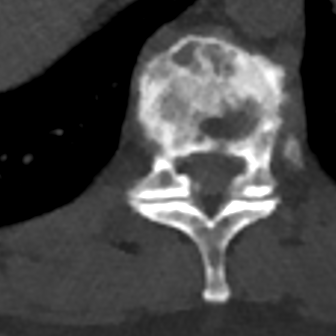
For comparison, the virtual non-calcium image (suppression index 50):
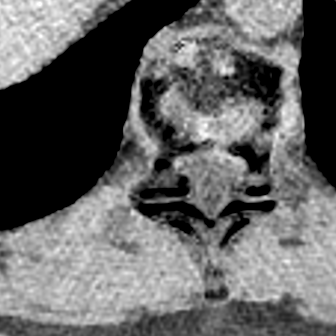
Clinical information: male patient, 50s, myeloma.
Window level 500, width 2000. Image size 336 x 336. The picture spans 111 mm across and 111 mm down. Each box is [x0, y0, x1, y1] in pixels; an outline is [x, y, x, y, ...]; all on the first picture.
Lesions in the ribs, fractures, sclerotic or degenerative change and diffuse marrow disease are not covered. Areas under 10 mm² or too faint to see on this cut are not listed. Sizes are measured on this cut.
Top picture: spine CT, axial close-up, 40 keV virtual monoenergetic image; unenhanced low-dose dual-energy scan.
Region: thoracic spine.
Findings:
[{"label": "focal lytic lesion", "size": "9 mm", "location": "outline [190, 42, 195, 45, 192, 59, 188, 63, 176, 63, 173, 56]"}]